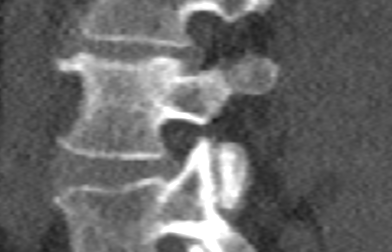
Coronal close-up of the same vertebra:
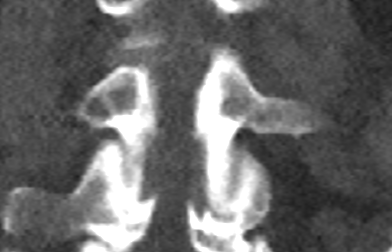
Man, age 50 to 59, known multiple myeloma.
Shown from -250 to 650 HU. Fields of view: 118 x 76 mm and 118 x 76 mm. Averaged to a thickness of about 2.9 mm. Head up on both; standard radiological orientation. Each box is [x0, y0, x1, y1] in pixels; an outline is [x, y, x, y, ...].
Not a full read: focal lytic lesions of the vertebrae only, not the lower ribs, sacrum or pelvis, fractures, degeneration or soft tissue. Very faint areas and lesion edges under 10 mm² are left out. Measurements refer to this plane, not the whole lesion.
Sagittal and coronal CT close-ups of one vertebra, monoenergetic 80 keV image; low-dose technique without contrast.
Lumbar spine.
Centered on L4. Also in view: L3 and L5.
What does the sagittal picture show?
- 0.9 x 0.6 cm focal lytic lesion, outline [193, 91, 198, 92, 193, 105, 204, 111, 186, 110, 177, 103, 183, 95].
- 0.5 x 0.3 cm focal lytic lesion, at [85, 228, 94, 244].
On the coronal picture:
0.7 x 0.5 cm focal lytic lesion, in 2 parts (size of the first), [87, 98, 108, 116] and [110, 90, 125, 106].